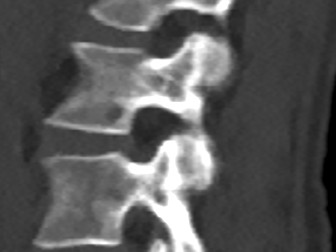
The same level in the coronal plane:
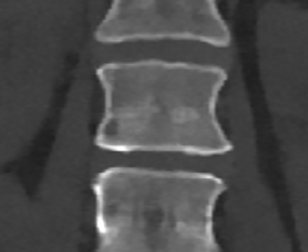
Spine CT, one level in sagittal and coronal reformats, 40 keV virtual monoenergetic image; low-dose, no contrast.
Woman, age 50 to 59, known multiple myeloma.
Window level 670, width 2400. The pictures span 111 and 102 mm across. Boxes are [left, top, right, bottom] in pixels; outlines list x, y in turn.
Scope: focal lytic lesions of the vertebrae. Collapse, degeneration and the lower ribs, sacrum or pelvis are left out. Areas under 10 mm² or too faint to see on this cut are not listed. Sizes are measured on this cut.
Lumbar spine.
The pictures are centered on L2. Also in view: L1 and L3.
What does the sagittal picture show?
6 mm focal osteolytic lesion, at [107, 105, 120, 121].
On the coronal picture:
Partly shown focal osteolytic lesion, at [159, 0, 170, 11].
5 mm focal osteolytic lesion, at [106, 121, 116, 136].
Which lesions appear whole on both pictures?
Sagittal [107, 105, 120, 121] matches coronal [106, 121, 116, 136]; AP 4 mm, transverse 3 mm, craniocaudal 5 mm.